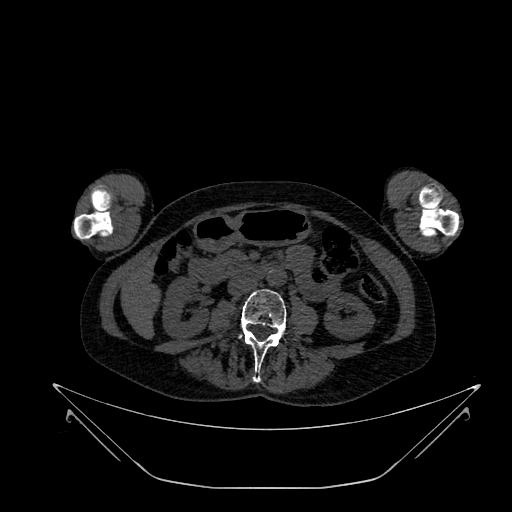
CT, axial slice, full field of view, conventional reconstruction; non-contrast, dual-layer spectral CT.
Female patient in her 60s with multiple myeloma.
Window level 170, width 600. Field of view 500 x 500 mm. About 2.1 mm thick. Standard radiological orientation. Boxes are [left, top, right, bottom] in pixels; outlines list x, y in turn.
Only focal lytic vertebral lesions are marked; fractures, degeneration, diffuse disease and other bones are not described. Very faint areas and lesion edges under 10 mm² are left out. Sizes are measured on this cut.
The slice lies in the lumbar spine.
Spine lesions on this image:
15 x 10 mm focal osteolytic lesion, at [258, 314, 272, 324].
In all, one focal osteolytic lesion on this image.